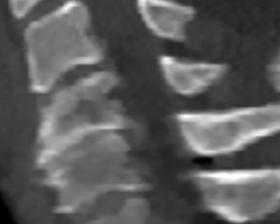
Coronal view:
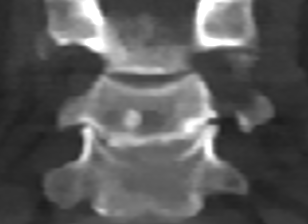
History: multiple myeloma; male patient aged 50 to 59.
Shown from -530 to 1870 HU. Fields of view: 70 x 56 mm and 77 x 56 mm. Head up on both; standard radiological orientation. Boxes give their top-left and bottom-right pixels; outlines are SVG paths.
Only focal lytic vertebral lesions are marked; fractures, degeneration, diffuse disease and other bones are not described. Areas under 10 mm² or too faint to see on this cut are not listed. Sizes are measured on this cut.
Two enlarged CT reformats of a vertebra, sagittal then coronal, 40 keV virtual monoenergetic image; non-contrast, dual-layer spectral CT.
Region: cervical spine.
Centered on C5. Neighbors in view: C4, C6 and C7.
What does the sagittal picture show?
- Focal osteolytic lesion, 8 x 4 mm, at x1=73 y1=100 x2=102 y2=121.
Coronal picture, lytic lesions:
- Focal osteolytic lesion, 6 x 4 mm, at x1=142 y1=111 x2=164 y2=126.
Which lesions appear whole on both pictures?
Sagittal x1=73 y1=100 x2=102 y2=121 matches coronal x1=142 y1=111 x2=164 y2=126; AP 7 mm, transverse 6 mm, craniocaudal 5 mm.